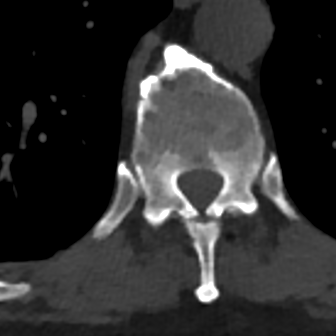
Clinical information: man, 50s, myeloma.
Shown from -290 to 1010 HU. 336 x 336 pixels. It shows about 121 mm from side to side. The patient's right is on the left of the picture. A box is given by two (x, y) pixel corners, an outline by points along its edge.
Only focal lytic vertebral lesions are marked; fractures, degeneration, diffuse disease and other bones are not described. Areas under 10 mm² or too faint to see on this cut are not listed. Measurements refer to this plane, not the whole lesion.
Spine CT, axial close-up, virtual monoenergetic reconstruction at 40 keV; low-dose, no contrast.
Thoracic spine.
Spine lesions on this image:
No lytic lesion was outlined on this cut.